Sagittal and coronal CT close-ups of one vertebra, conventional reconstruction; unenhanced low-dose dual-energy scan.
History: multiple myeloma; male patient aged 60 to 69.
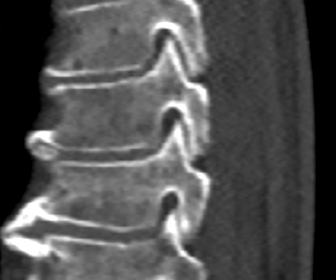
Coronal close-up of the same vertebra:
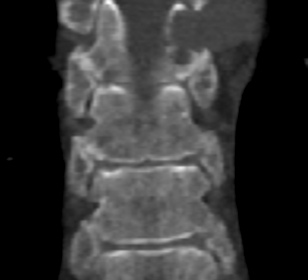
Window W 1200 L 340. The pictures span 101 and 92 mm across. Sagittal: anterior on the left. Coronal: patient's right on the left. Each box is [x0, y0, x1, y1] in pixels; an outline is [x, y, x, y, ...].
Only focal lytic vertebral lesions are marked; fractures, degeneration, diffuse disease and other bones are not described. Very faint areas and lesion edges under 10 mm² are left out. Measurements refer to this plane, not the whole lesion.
The pictures show the thoracic spine.
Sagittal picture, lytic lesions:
Focal osteolytic lesion, 5 x 4 mm, at [137, 121, 151, 134].
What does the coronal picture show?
Focal osteolytic lesion, 15 x 6 mm, at [166, 15, 187, 63]; attenuation near 60 HU.
Focal osteolytic lesion, 5 x 3 mm, at [97, 134, 111, 145].
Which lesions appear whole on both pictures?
The lesion at [137, 121, 151, 134] (sagittal) is the one at [97, 134, 111, 145] (coronal): 4 mm front to back, 4 mm side to side, 4 mm tall.